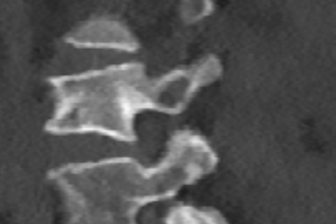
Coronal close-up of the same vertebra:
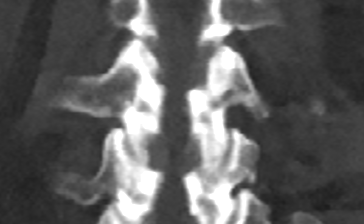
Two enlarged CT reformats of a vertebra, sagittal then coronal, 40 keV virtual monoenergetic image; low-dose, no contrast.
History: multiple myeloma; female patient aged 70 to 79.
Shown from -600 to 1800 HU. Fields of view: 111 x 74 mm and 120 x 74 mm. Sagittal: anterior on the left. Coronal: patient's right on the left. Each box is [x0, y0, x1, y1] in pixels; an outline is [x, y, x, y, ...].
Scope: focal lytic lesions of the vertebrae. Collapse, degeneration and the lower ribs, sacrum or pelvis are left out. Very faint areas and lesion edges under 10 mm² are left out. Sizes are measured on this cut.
The pictures show the lumbar spine.
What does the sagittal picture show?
- 12 by 6 mm osteolytic lesion, outline [183, 77, 188, 79, 188, 84, 184, 91, 177, 93, 176, 102, 171, 105, 160, 102, 158, 97, 169, 84].
- 5 by 3 mm osteolytic lesion, at [110, 197, 120, 212].
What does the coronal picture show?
20 by 7 mm osteolytic lesion, outline [132, 74, 135, 77, 129, 89, 105, 96, 105, 100, 109, 103, 104, 102, 98, 105, 95, 96, 93, 104, 90, 101, 84, 103, 80, 99, 86, 93, 90, 94, 95, 87, 109, 83, 117, 75, 121, 83, 125, 79, 129, 81].
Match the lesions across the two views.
The lesion at [158, 77, 188, 105] (sagittal) is the one at [80, 74, 135, 105] (coronal): 10 mm front to back, 18 mm side to side, 10 mm tall.